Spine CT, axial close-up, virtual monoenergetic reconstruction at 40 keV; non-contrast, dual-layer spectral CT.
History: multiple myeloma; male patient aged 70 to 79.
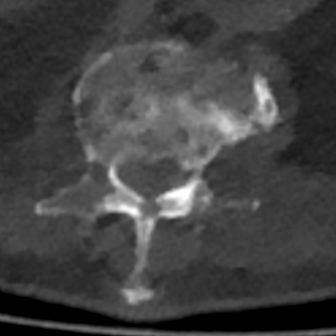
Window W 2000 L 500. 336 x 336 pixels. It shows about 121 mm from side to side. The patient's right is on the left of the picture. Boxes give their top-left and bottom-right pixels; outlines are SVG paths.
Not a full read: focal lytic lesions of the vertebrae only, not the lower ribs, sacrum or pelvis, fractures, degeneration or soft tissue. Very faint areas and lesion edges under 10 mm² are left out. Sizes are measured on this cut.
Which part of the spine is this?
Lumbar spine.
The vertebra's cross-section is at x1=34 y1=42 x2=277 y2=302.
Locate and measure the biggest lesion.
Osteolytic lesion, 11 x 6 mm, outline M146 129H151L153 135L166 144L164 150H150L147 145L141 144L137 140V136Z.
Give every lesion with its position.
- Osteolytic lesion, 9 x 5 mm, at x1=78 y1=96 x2=96 y2=117.
- Osteolytic lesion, 8 x 6 mm, at x1=91 y1=164 x2=106 y2=184.
- Osteolytic lesion, 11 x 6 mm, outline M146 129H151L153 135L166 144L164 150H150L147 145L141 144L137 140V136Z.
- Osteolytic lesion, 8 x 6 mm, at x1=140 y1=53 x2=158 y2=71.
- Osteolytic lesion, 6 x 4 mm, at x1=175 y1=127 x2=188 y2=141.
- Osteolytic lesion, 5 x 3 mm, at x1=197 y1=145 x2=207 y2=155.